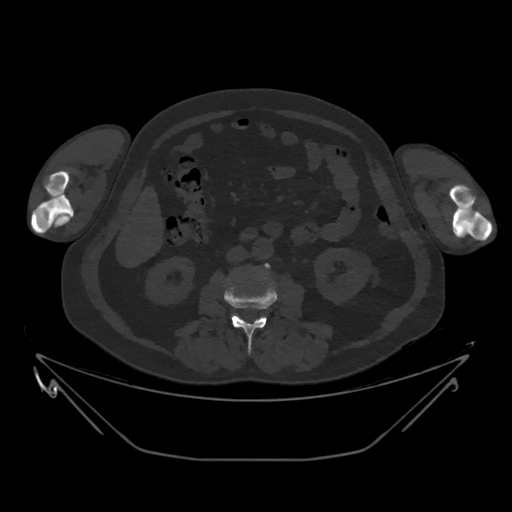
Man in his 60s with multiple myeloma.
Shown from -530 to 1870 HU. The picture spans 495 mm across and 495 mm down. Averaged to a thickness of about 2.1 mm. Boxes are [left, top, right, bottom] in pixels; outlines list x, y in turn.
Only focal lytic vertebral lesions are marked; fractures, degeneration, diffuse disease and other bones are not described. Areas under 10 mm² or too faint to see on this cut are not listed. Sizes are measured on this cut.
Transverse CT image of the body, monoenergetic 40 keV image; unenhanced low-dose dual-energy scan.
Region: lumbar spine.
Lesions:
No lytic lesion was outlined on this cut.